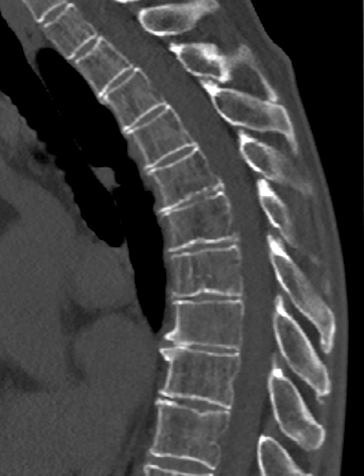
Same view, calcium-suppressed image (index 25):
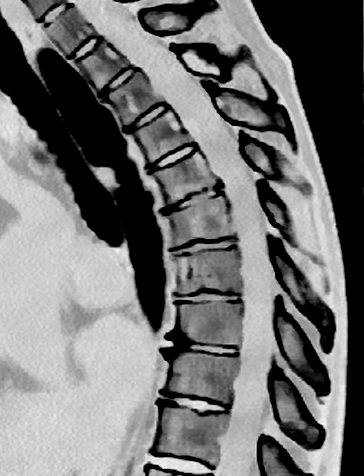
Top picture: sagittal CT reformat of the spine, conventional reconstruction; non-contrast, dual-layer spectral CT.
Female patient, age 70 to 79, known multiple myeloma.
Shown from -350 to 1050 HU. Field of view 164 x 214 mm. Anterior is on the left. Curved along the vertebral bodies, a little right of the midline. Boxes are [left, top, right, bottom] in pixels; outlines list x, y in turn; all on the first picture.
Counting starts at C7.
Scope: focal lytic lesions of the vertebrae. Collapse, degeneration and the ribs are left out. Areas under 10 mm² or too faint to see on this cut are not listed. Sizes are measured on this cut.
Vertebrae in view: C7 to T11.
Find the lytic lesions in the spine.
Focal lytic lesion, 7 x 5 mm, at [84, 56, 99, 68]. Focal lytic lesion, 7 x 4 mm, at [105, 48, 116, 58]. 12 x 5 mm focal lytic lesion, at [122, 88, 137, 112]. Focal lytic lesion, 18 x 6 mm, outline [183, 55, 193, 55, 200, 58, 209, 66, 217, 69, 218, 72, 197, 71, 190, 66]; mean about 30 HU. 14 x 5 mm focal lytic lesion, at [140, 131, 157, 159]; mean about 60 HU. 12 x 5 mm focal lytic lesion, at [175, 184, 200, 196]. 10 x 4 mm focal lytic lesion, at [195, 154, 206, 174]. Focal lytic lesion, 13 x 7 mm, at [191, 208, 206, 236]; mean about -10 HU. Focal lytic lesion, 13 x 5 mm, at [211, 206, 225, 232]. Focal lytic lesion, 15 x 9 mm, seen as 2 separate areas, of which the first was measured, outline [193, 259, 197, 260, 199, 266, 201, 264, 206, 266, 206, 276, 208, 278, 215, 277, 216, 281, 208, 285, 207, 282, 202, 279, 202, 275, 199, 274, 199, 280, 195, 284, 195, 278, 193, 276] and [179, 261, 186, 281]; mean about 50 HU. Focal lytic lesion, 14 x 7 mm, at [169, 415, 183, 445]; mean about 30 HU.
Total: eleven focal lytic lesions. The largest measures 18 x 6 mm.